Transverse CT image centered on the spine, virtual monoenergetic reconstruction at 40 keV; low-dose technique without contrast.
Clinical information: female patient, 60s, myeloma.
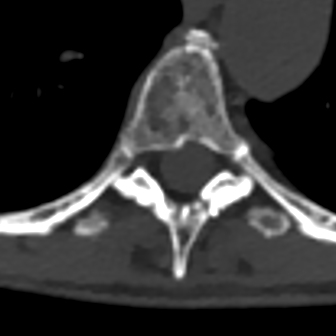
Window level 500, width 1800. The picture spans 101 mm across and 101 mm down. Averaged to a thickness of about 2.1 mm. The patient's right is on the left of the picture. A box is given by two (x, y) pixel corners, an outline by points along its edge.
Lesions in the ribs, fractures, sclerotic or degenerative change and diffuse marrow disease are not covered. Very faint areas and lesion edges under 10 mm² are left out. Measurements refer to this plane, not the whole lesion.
The slice lies in the thoracic spine.
The vertebra's cross-section is at (121, 30)-(250, 276).
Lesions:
| Label | Size on this cut | Position |
|---|---|---|
| lytic lesion | 8 mm | (148, 108)-(169, 130) |